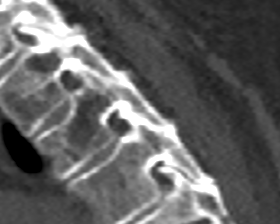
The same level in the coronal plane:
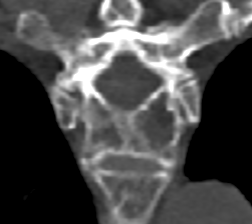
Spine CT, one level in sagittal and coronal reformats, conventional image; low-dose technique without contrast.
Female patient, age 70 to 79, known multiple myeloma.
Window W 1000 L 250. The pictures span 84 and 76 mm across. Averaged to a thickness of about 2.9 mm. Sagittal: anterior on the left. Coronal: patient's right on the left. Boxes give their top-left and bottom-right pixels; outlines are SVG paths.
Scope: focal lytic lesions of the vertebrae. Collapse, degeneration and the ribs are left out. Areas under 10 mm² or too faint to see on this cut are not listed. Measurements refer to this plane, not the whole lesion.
The pictures show the thoracic spine.
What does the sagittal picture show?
- 13 x 8 mm focal lytic lesion, in 2 parts (size of the first), x1=5 y1=93 x2=46 y2=122 and x1=44 y1=83 x2=59 y2=99.
- 10 x 6 mm focal lytic lesion, at x1=28 y1=53 x2=59 y2=74.
- 17 x 8 mm focal lytic lesion, outline M87 93L98 95L108 102L96 115L98 127L82 148L68 142L64 134L77 113L80 100Z.
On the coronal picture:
9 x 6 mm focal lytic lesion, at x1=92 y1=126 x2=120 y2=145.
15 x 10 mm focal lytic lesion, at x1=141 y1=95 x2=174 y2=145.
14 x 11 mm focal lytic lesion, at x1=113 y1=180 x2=156 y2=217.
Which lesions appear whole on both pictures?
The lesion at x1=64 y1=93 x2=108 y2=148 (sagittal) is the one at x1=141 y1=95 x2=174 y2=145 (coronal).